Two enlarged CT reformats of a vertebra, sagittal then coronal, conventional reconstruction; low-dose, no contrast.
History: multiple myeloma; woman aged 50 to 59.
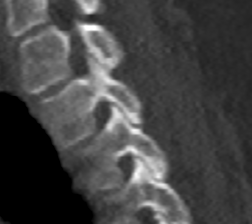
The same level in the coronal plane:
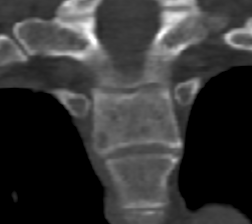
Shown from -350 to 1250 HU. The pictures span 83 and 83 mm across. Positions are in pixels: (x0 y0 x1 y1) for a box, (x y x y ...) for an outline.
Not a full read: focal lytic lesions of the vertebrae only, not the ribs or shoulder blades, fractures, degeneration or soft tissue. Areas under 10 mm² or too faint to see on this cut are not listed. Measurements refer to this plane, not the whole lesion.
Cervical and thoracic spine.
The pictures are centered on T2. Also in view: C7, T1, T3 and T4.
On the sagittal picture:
Focal osteolytic lesion, partly visible, at (12 0 27 22).
Focal osteolytic lesion, 0.5 x 0.4 cm, at (62 126 73 139).
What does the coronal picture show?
Focal osteolytic lesion, 0.4 x 0.3 cm, at (97 135 106 147).
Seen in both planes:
The lesion at (62 126 73 139) (sagittal) is the one at (97 135 106 147) (coronal): 4 mm front to back, 3 mm side to side, 4 mm tall.